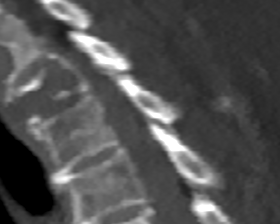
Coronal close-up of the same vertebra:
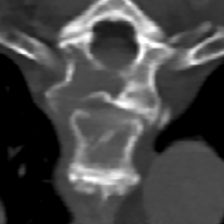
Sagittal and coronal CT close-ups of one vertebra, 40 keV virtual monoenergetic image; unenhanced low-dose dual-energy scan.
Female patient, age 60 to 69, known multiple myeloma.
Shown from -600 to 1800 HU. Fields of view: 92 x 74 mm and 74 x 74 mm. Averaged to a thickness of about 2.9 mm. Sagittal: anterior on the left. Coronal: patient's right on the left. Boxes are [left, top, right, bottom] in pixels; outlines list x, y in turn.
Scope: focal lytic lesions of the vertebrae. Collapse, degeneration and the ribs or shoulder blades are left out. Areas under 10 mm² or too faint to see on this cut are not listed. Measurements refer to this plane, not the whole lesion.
Thoracic spine.
The pictures are centered on T3. Neighbors in view: T1, T2, T4 and T5.
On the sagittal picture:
- Partly shown lytic lesion, at [0, 46, 13, 77].
- 1.9 x 1.3 cm lytic lesion, outline [45, 60, 56, 60, 63, 68, 69, 70, 75, 76, 76, 84, 71, 90, 57, 91, 47, 101, 24, 101, 22, 99, 24, 95, 30, 91, 36, 91, 43, 84, 47, 72, 44, 66].
- 1.4 x 0.8 cm lytic lesion, at [51, 120, 78, 161].
- 0.5 x 0.3 cm lytic lesion, at [112, 166, 127, 175].
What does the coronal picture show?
2.1 x 1.4 cm lytic lesion, outline [73, 49, 81, 51, 93, 68, 108, 75, 118, 85, 118, 92, 114, 96, 102, 89, 76, 98, 64, 93, 63, 90, 72, 81, 75, 73, 75, 62, 72, 59].
1.5 x 0.9 cm lytic lesion, in 2 parts (size of the first), outline [121, 130, 125, 131, 127, 136, 124, 139, 121, 156, 116, 158, 112, 166, 105, 167, 91, 162, 87, 151, 91, 147, 104, 146, 114, 134] and [78, 119, 103, 143].
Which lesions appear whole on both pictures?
The lesion at [22, 60, 76, 101] (sagittal) is the one at [63, 49, 118, 98] (coronal): 18 mm front to back, 18 mm side to side, 16 mm tall.